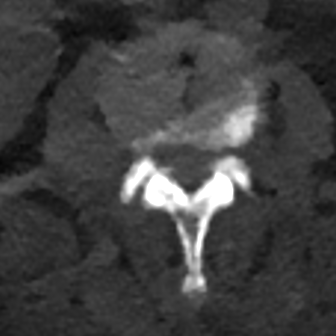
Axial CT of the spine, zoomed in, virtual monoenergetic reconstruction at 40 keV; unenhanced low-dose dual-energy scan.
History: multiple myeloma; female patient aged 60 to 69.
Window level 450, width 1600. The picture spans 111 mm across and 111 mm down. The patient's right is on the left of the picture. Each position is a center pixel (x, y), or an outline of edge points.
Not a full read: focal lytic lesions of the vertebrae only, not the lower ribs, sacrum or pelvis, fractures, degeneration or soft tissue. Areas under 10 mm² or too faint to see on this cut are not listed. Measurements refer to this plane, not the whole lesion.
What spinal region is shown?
Lumbar spine.
Levels in the slice: L2 and L3.
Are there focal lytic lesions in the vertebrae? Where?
No lytic lesion was outlined on this cut.